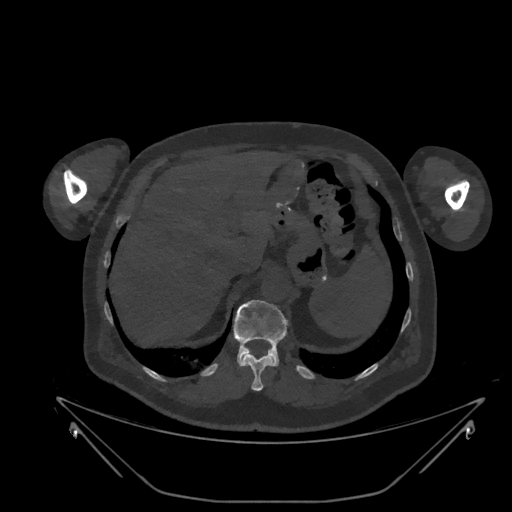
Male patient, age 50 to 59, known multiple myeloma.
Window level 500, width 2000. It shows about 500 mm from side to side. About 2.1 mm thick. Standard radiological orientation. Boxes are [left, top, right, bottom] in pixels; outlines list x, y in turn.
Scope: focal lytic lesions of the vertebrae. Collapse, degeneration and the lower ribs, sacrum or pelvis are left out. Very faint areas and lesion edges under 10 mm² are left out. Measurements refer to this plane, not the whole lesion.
CT, axial slice, full field of view, monoenergetic 40 keV image; low-dose technique without contrast.
Region: thoracic and lumbar spine.
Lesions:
15 mm focal osteolytic lesion, seen as 2 separate areas, of which the first was measured, [242, 308, 256, 317] and [258, 308, 262, 317].
In all, one focal osteolytic lesion on this image.